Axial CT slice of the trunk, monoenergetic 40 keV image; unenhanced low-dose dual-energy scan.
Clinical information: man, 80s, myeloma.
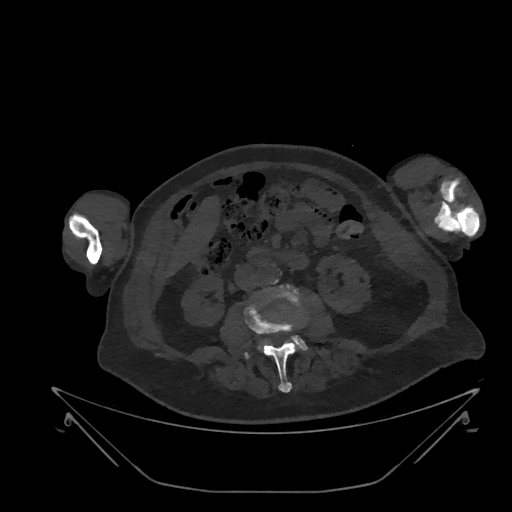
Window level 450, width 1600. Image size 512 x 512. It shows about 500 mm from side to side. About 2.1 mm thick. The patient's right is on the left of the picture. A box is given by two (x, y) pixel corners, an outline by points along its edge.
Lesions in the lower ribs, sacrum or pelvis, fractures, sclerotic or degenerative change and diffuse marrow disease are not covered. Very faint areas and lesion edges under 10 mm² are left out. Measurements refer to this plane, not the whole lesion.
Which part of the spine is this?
Lumbar spine.
Vertebra: (245, 308)-(294, 392).
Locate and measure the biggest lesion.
No lytic lesion is recorded on this cut.